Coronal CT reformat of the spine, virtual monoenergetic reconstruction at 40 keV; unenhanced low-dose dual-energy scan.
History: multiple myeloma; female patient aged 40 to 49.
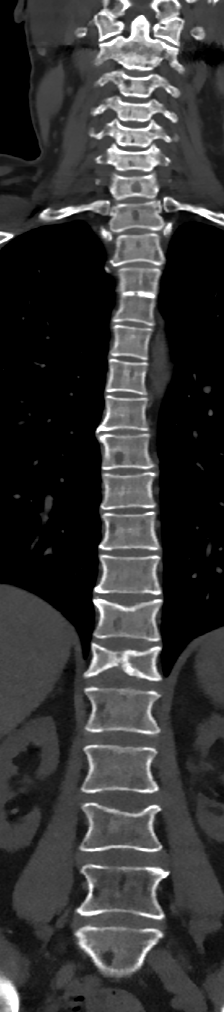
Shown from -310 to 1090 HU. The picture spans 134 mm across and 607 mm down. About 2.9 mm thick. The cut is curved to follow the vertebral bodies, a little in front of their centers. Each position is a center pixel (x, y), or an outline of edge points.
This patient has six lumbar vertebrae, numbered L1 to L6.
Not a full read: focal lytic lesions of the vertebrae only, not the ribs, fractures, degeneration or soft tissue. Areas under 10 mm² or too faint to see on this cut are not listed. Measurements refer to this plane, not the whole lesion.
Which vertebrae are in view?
Levels shown: C1 to L6.
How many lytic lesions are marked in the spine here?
14 osteolytic lesions.
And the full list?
- 0.6 x 0.4 cm osteolytic lesion, at center (126, 48).
- 0.4 x 0.4 cm osteolytic lesion, at center (127, 83).
- 0.7 x 0.6 cm osteolytic lesion, at center (135, 186).
- 0.7 x 0.5 cm osteolytic lesion, at center (134, 215).
- 1.0 x 0.4 cm osteolytic lesion, at center (121, 249).
- 0.6 x 0.3 cm osteolytic lesion, at center (156, 255).
- 0.7 x 0.3 cm osteolytic lesion, at center (145, 279).
- 0.9 x 0.6 cm osteolytic lesion, at center (119, 458).
- 0.8 x 0.5 cm osteolytic lesion, at center (112, 527).
- 0.7 x 0.4 cm osteolytic lesion, at center (116, 621).
- 1.4 x 0.8 cm osteolytic lesion, at center (102, 713).
- 0.9 x 0.5 cm osteolytic lesion, at center (95, 892).
- 0.7 x 0.3 cm osteolytic lesion, at center (122, 879).
- 0.9 x 0.6 cm osteolytic lesion, at center (107, 957).